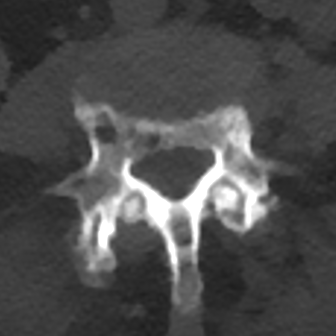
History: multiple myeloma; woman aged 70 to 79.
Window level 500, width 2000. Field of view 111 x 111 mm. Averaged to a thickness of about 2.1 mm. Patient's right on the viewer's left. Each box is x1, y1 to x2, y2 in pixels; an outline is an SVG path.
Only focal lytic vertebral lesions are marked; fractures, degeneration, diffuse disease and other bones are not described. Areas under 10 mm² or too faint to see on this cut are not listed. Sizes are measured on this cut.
Axial CT slice, enlarged on the vertebra, monoenergetic 40 keV image; unenhanced low-dose dual-energy scan.
The slice lies in the lumbar spine.
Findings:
[{"label": "lytic lesion", "size": "8 mm", "location": "x1=95 y1=126 x2=115 y2=143"}]